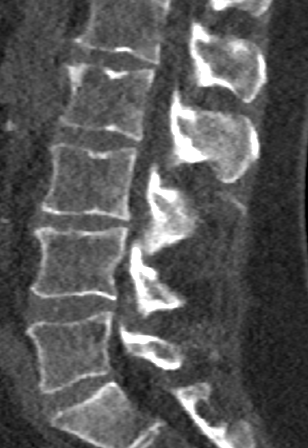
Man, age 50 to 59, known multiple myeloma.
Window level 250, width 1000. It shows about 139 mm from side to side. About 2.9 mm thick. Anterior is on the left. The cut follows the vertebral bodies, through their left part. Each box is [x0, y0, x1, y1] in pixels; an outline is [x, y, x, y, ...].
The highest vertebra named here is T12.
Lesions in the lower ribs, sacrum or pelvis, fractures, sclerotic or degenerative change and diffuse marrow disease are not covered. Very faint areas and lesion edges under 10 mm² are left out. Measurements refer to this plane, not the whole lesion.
Sagittal CT reformat of the spine, conventional image; low-dose technique without contrast.
The image shows T12 to L5.
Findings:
Focal osteolytic lesion, 10 x 6 mm, at [91, 323, 104, 343].
In all, one focal osteolytic lesion on this image.